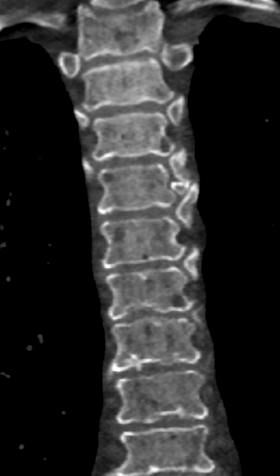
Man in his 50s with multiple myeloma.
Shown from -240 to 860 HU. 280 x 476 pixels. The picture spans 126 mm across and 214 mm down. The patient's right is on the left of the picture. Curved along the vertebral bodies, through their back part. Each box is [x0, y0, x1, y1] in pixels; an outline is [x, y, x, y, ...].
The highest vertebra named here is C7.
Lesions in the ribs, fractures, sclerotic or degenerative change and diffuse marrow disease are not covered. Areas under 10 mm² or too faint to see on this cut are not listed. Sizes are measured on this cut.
Spine CT, coronal reformat, standard (polyenergetic) image; non-contrast, dual-layer spectral CT.
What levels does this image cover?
The image shows C7 to T9.
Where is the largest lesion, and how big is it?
9 mm focal lytic lesion, at [151, 223, 168, 238].
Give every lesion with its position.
6 mm focal lytic lesion, at [161, 139, 168, 151].
6 mm focal lytic lesion, at [103, 173, 114, 181].
7 mm focal lytic lesion, at [113, 228, 124, 241].
9 mm focal lytic lesion, at [151, 223, 168, 238].
6 mm focal lytic lesion, at [171, 295, 183, 306].
5 mm focal lytic lesion, at [126, 335, 133, 344].
6 mm focal lytic lesion, at [167, 335, 173, 346].
6 mm focal lytic lesion, in 2 parts (size of the first), [185, 456, 196, 467] and [193, 436, 199, 452].